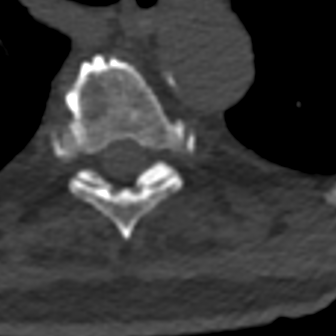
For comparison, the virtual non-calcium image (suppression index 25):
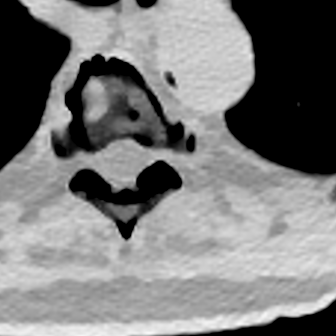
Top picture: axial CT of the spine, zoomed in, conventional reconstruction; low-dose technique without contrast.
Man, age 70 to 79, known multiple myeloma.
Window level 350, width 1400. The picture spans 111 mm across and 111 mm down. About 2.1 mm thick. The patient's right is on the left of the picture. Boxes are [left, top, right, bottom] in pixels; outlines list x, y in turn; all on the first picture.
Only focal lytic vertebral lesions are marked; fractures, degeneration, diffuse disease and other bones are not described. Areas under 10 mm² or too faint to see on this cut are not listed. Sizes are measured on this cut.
Thoracic spine.
Vertebra: [66, 57, 182, 236].
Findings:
Focal osteolytic lesion, 14 by 8 mm, outline [92, 79, 95, 79, 106, 93, 105, 97, 99, 99, 106, 102, 106, 111, 93, 121, 85, 115, 92, 108, 92, 99, 82, 95].
Total: one focal osteolytic lesion.